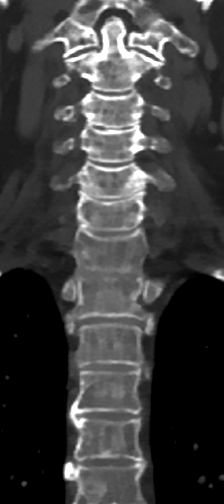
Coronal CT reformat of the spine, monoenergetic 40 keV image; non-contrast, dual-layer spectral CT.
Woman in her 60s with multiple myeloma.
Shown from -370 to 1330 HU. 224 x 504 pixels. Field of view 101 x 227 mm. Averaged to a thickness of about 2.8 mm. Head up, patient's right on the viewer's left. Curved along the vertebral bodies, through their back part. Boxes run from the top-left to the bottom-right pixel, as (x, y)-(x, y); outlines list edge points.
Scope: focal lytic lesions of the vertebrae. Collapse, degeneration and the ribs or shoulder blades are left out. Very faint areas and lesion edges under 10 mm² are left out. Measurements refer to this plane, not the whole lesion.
Levels shown: C1 to T5.
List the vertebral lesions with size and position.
Focal osteolytic lesion, 6 mm, at (117, 242)-(125, 255). 13 mm focal osteolytic lesion, at (124, 425)-(133, 453).
Summary: two focal osteolytic lesions. The largest measures 13 mm.